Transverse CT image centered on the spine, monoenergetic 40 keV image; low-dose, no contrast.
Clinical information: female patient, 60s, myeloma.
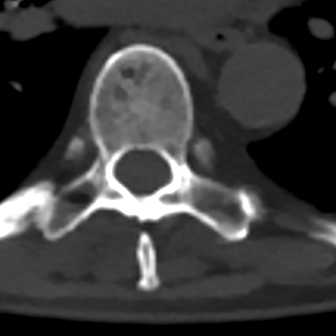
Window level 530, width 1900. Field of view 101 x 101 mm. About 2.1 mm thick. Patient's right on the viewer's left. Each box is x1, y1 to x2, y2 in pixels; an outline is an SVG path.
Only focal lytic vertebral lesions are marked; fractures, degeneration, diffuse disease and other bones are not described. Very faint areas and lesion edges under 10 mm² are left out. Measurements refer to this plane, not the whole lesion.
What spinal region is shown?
The slice lies in the thoracic spine.
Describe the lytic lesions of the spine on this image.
- 5 x 3 mm osteolytic lesion, at x1=115 y1=85 x2=126 y2=99.